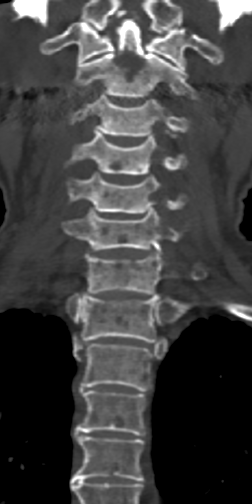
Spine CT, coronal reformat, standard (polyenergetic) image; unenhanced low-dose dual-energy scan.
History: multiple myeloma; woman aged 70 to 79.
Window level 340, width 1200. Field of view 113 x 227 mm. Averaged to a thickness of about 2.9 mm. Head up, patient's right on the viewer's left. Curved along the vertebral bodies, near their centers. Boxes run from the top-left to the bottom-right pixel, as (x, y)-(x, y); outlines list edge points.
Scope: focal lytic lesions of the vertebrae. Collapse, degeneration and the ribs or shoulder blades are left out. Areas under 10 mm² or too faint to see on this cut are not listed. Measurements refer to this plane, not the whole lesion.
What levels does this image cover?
Levels shown: C1 to T5.
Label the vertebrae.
C1: (40, 22)-(223, 68); C2: (75, 19)-(197, 97); C3: (68, 94)-(188, 136); C4: (71, 129)-(186, 174); C5: (68, 174)-(184, 213); C6: (61, 210)-(180, 249); C7: (85, 253)-(206, 293); T1: (81, 296)-(156, 342); T2: (81, 344)-(151, 390); T3: (76, 390)-(145, 435); T4: (73, 437)-(143, 480); T5: (72, 482)-(143, 503)
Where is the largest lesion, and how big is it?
Osteolytic lesion, 1.5 x 1.2 cm, outline (124, 49) (143, 60) (143, 66) (132, 76) (130, 81) (126, 80) (126, 69) (117, 65) (113, 60) (114, 57).
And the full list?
Osteolytic lesion, 1.5 x 1.2 cm, outline (124, 49) (143, 60) (143, 66) (132, 76) (130, 81) (126, 80) (126, 69) (117, 65) (113, 60) (114, 57).
Osteolytic lesion, 0.4 x 0.3 cm, at (111, 163)-(120, 169).
Osteolytic lesion, 0.4 x 0.3 cm, at (118, 235)-(126, 242).
Osteolytic lesion, 0.7 x 0.5 cm, at (92, 303)-(106, 314).
Osteolytic lesion, 0.5 x 0.3 cm, at (90, 412)-(97, 422).
Osteolytic lesion, 0.6 x 0.4 cm, at (112, 416)-(123, 426).
Osteolytic lesion, 0.6 x 0.4 cm, at (109, 463)-(119, 472).